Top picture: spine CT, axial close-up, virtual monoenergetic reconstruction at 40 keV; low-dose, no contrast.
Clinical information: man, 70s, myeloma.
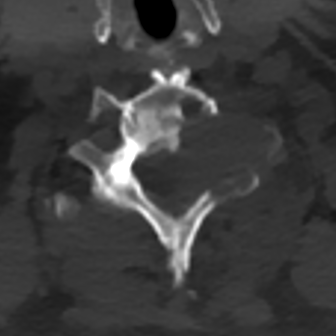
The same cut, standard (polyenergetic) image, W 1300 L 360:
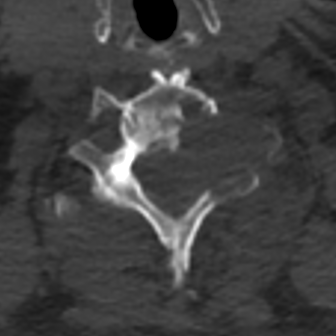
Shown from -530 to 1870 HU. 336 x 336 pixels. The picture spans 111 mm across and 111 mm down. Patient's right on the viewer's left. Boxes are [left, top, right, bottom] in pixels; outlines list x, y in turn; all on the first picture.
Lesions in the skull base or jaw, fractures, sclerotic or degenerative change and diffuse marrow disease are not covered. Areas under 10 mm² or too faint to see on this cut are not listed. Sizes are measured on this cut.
Region: cervical spine.
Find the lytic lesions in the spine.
[{"label": "osteolytic lesion", "size": "18 x 14 mm", "location": "[179, 98, 222, 150]"}]